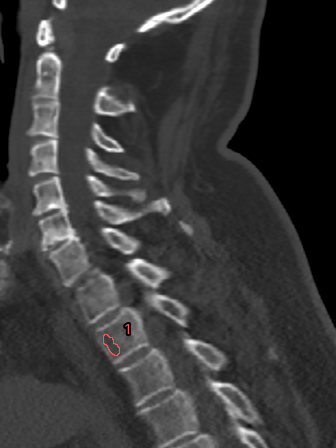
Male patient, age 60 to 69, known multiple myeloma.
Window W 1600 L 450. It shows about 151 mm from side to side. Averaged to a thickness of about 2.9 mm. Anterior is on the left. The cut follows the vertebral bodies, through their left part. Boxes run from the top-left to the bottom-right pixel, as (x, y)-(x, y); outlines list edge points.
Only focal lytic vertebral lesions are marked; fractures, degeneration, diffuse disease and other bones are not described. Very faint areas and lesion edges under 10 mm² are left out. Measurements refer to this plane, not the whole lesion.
Spine CT, sagittal reformat, conventional image; low-dose technique without contrast.
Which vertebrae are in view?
Vertebrae in view: C1 to T5.
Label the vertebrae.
C1: (37, 20)-(124, 61)
C2: (34, 52)-(135, 115)
C3: (28, 101)-(122, 152)
C4: (29, 139)-(138, 179)
C5: (32, 175)-(144, 214)
C6: (39, 198)-(170, 250)
C7: (48, 224)-(190, 286)
T1: (76, 258)-(168, 323)
T2: (95, 291)-(188, 363)
T3: (120, 335)-(227, 405)
T4: (139, 374)-(259, 447)
T5: (177, 411)-(268, 447)
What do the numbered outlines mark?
1. 10 mm focal lytic lesion, at (104, 335)-(118, 354).